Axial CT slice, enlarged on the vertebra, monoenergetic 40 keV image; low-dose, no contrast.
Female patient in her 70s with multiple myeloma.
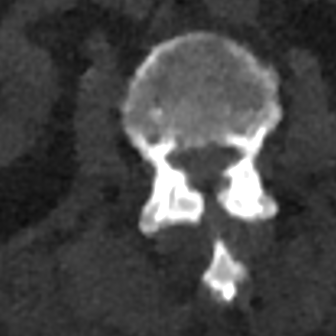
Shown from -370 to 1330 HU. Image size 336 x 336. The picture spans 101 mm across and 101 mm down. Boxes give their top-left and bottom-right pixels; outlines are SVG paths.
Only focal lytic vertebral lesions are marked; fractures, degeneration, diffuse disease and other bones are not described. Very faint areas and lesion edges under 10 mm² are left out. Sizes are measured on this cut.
Lumbar spine.
Levels in the slice: L1 and L2.
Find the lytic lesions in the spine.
No lytic lesion is recorded on this cut.